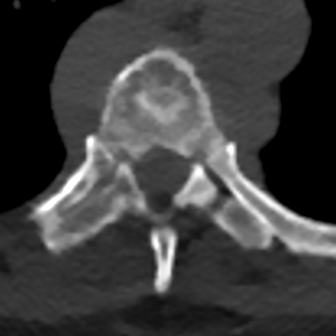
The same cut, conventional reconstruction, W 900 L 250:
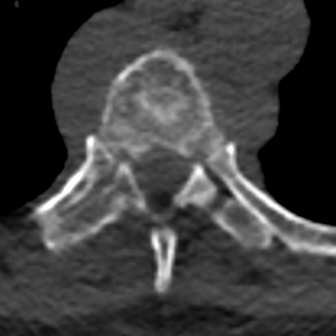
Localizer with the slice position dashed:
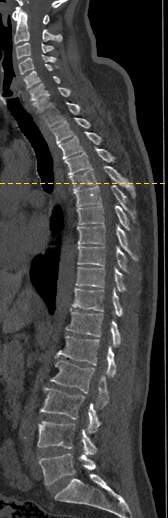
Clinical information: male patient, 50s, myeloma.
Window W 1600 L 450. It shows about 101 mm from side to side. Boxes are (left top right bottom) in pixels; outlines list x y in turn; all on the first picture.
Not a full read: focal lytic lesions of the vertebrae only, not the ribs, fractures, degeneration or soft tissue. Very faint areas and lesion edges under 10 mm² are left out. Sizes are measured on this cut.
Top picture: axial CT slice, enlarged on the vertebra, 40 keV virtual monoenergetic image; low-dose, no contrast.
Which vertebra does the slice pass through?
The slice cuts parts of T5 and T6.
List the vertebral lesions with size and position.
Osteolytic lesion, 15 by 7 mm, outline (152 61 166 61 172 64 188 80 189 92 185 94 178 88 178 76 174 77 169 85 162 85 158 81 158 75 148 70).